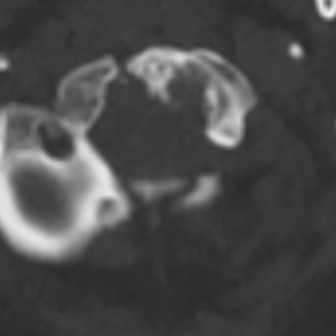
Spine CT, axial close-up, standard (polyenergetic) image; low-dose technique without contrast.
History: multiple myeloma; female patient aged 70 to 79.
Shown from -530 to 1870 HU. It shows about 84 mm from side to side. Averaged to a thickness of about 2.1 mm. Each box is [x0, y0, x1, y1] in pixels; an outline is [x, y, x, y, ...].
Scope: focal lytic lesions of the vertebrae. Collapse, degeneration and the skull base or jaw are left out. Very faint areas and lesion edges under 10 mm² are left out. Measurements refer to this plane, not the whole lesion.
Levels in the slice: C1 and C2.
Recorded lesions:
No lytic lesion is recorded on this cut.